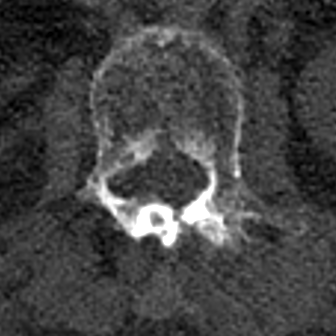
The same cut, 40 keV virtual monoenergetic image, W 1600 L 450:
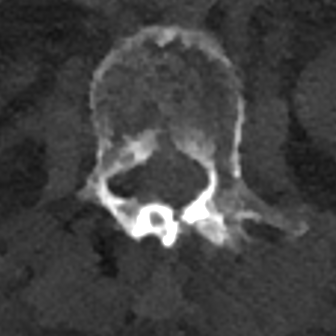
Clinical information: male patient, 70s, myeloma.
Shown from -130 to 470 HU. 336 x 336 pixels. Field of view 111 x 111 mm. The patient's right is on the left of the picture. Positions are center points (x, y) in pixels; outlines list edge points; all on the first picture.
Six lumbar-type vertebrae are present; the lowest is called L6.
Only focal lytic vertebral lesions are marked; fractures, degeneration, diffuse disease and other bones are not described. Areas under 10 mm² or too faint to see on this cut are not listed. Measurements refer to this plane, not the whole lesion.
First image: axial CT of the spine, zoomed in, 80 keV virtual monoenergetic image; low-dose technique without contrast.
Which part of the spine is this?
Lumbar spine.
The slice cuts parts of L1 and L2.
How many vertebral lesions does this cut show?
One lytic lesion.
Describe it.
Lytic lesion, 22 x 8 mm, outline (147, 38) (160, 47) (177, 38) (178, 42) (183, 45) (182, 51) (200, 50) (207, 65) (200, 66) (199, 60) (195, 58) (195, 66) (186, 66) (172, 50) (159, 57) (144, 45).